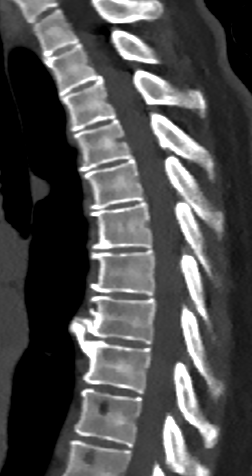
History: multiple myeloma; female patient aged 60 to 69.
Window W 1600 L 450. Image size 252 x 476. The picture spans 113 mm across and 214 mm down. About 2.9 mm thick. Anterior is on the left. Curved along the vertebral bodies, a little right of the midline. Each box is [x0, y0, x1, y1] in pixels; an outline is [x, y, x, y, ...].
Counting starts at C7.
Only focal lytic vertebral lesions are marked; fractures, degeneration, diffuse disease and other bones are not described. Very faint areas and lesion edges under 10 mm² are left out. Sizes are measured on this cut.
Spine CT, sagittal reformat, virtual monoenergetic reconstruction at 40 keV; low-dose, no contrast.
The image shows C7 to T11.
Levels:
C7: [14, 0, 56, 22]
T1: [33, 0, 160, 55]
T2: [46, 31, 156, 95]
T3: [64, 71, 204, 130]
T4: [75, 114, 212, 169]
T5: [85, 157, 221, 226]
T6: [93, 203, 210, 268]
T7: [92, 251, 206, 316]
T8: [72, 296, 206, 374]
T9: [74, 327, 217, 447]
T10: [75, 390, 208, 475]
T11: [62, 441, 165, 475]
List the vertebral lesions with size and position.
7 mm focal lytic lesion, at [98, 401, 108, 414]. 6 mm focal lytic lesion, at [84, 451, 93, 463].
Total: two focal lytic lesions.